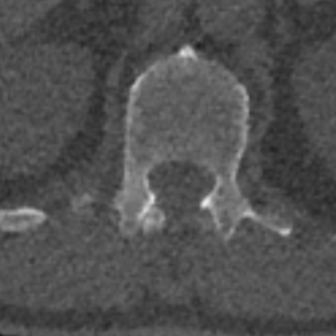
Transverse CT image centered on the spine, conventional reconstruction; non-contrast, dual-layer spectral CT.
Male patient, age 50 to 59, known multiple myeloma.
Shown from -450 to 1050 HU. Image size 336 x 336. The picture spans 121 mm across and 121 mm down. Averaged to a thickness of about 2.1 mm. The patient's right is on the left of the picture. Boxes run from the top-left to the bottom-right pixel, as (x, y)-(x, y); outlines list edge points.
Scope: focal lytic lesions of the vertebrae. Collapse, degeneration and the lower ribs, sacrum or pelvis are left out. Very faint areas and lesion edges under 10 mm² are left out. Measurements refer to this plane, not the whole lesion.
The slice lies in the thoracic and lumbar spine.
The slice cuts parts of T12 and L1.
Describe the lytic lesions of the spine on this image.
No focal lytic lesion is marked on this image.